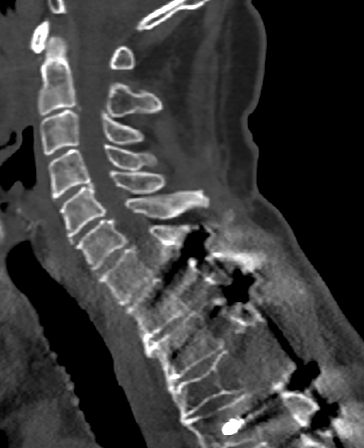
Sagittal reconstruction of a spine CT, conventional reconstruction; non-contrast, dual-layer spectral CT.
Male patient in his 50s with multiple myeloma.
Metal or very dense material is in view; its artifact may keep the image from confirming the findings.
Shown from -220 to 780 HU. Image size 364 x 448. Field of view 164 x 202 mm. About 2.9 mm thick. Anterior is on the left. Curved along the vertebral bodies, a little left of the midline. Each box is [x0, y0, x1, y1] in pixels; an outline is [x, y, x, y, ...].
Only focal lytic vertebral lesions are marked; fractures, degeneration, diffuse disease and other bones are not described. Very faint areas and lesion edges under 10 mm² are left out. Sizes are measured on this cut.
Vertebrae in view: C1 to T5.
Lesions:
Lytic lesion, 2.5 x 1.4 cm, outline [221, 363, 227, 364, 236, 374, 238, 383, 236, 389, 222, 388, 215, 393, 209, 393, 195, 406, 191, 406, 188, 402, 190, 399, 188, 385, 192, 382, 199, 382, 204, 378, 210, 378, 212, 375, 213, 380, 218, 381, 220, 379, 218, 368]; mean about 20 HU.
In all, one lytic lesion on this image.